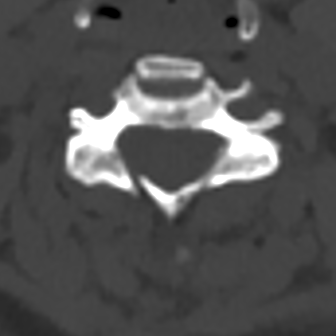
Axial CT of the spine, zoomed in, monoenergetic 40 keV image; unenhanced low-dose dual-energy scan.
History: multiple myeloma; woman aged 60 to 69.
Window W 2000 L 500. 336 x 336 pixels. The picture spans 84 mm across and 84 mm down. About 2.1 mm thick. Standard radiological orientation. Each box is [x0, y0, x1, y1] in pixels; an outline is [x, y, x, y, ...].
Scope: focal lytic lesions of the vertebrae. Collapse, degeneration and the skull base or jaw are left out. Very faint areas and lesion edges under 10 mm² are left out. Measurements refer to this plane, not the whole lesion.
The slice lies in the cervical spine.
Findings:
No focal lytic lesion is marked on this image.